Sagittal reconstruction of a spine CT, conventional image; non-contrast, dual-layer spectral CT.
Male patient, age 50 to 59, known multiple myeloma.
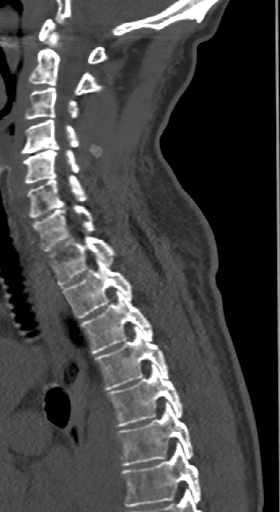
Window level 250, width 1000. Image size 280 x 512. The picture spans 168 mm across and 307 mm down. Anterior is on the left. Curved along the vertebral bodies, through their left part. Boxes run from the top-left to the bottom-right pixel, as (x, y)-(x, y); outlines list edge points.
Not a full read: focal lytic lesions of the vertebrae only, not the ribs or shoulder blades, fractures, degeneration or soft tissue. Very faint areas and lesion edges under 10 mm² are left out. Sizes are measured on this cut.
The image shows C1 to T8.
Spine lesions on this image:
Osteolytic lesion, 5 x 4 mm, at (33, 95)-(40, 101). 10 x 5 mm osteolytic lesion, at (38, 195)-(45, 210). Osteolytic lesion, 4 x 3 mm, at (45, 186)-(50, 191). Osteolytic lesion, 8 x 5 mm, at (56, 252)-(68, 261). 6 x 5 mm osteolytic lesion, at (122, 347)-(130, 357). 14 x 9 mm osteolytic lesion, at (120, 397)-(135, 419); about 110 HU inside. 7 x 6 mm osteolytic lesion, at (139, 442)-(148, 452). 6 x 3 mm osteolytic lesion, at (148, 473)-(152, 482).
In all, eight osteolytic lesions on this image. The largest measures 14 x 9 mm.